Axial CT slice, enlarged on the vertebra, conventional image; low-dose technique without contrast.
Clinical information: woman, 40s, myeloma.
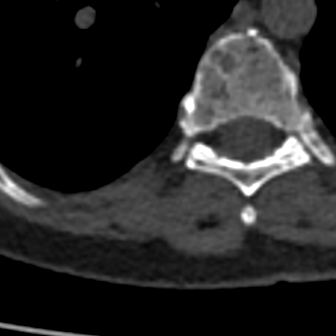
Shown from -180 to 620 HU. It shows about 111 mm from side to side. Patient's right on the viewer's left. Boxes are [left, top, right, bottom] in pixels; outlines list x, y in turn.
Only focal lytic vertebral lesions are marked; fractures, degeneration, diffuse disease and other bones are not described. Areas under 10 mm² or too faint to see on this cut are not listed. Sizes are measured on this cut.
The slice lies in the thoracic spine.
Vertebra: [185, 30, 307, 195].
Findings:
Lytic lesion, 9 mm, at [212, 51, 234, 70]. Lytic lesion, 6 mm, at [212, 86, 228, 97].
Summary: two lytic lesions. Largest: 9 mm.